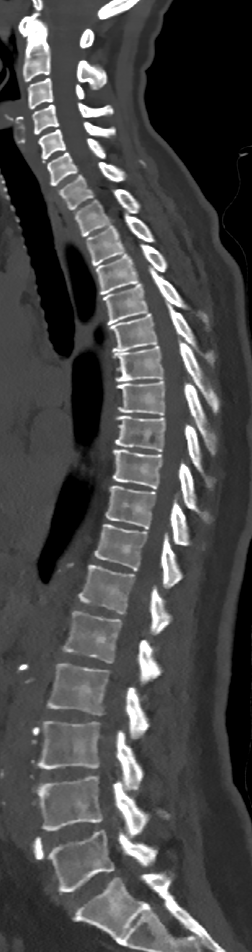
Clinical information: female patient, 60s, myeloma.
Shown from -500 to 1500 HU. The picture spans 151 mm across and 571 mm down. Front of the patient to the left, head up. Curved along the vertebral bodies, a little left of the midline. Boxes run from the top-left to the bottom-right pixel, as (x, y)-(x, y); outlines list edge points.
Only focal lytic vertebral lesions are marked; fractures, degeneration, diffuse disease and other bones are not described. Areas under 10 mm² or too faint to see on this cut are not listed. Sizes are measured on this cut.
Spine CT, sagittal reformat, virtual monoenergetic reconstruction at 40 keV; low-dose technique without contrast.
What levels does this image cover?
The image shows C1 to L5.
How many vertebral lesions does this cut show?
Two osteolytic lesions.
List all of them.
- 6 x 4 mm osteolytic lesion, at (127, 362)-(133, 371).
- 5 x 3 mm osteolytic lesion, at (135, 436)-(141, 441).